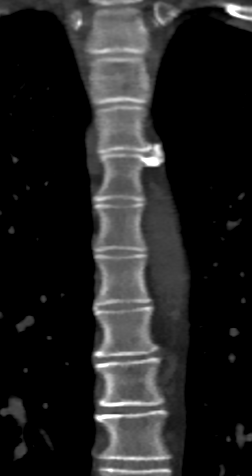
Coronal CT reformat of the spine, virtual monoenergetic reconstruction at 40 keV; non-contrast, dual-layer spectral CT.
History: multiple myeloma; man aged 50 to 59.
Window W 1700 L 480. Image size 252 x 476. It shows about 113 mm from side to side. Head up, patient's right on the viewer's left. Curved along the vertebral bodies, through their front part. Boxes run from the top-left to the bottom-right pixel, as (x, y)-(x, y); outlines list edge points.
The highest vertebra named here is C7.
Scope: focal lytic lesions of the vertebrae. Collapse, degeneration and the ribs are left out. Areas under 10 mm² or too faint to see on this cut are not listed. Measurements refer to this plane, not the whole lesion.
The image shows C7 to T10.
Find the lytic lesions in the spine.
Focal lytic lesion, 1.2 x 0.7 cm, at (121, 383)-(144, 398).
Total: one focal lytic lesion.